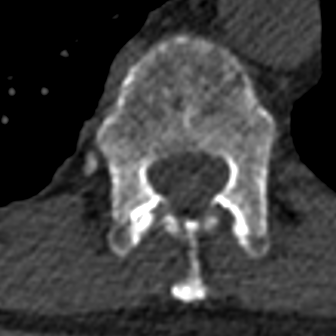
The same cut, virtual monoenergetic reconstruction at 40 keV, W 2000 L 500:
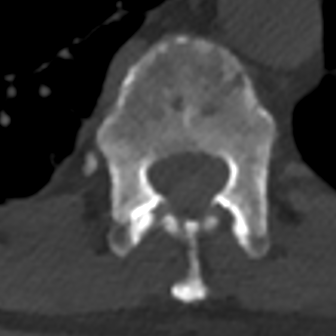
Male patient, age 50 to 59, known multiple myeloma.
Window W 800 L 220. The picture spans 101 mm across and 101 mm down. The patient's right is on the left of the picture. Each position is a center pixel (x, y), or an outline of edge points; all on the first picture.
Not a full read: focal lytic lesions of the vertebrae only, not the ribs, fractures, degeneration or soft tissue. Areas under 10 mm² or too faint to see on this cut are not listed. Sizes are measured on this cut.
Top picture: spine CT, axial close-up, conventional image; unenhanced low-dose dual-energy scan.
The slice lies in the thoracic spine.
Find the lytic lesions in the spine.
Focal osteolytic lesion, 6 x 4 mm, at center (118, 232). Focal osteolytic lesion, 5 x 3 mm, at center (176, 102). 6 x 4 mm focal osteolytic lesion, at center (210, 108).
Summary: three focal osteolytic lesions.